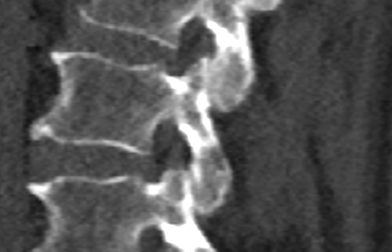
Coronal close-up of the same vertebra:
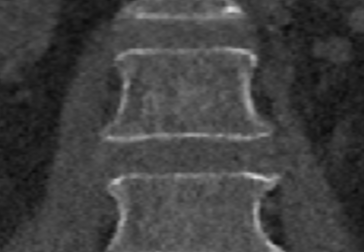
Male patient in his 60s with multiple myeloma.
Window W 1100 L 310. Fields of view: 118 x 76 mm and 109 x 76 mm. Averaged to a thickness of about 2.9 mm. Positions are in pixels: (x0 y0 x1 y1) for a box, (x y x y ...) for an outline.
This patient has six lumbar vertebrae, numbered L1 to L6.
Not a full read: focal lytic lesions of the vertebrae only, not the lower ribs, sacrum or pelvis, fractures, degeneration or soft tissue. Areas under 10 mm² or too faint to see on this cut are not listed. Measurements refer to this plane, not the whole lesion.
Sagittal and coronal CT close-ups of one vertebra, standard (polyenergetic) image; unenhanced low-dose dual-energy scan.
Region: lumbar spine.
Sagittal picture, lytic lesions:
- 1.0 x 0.7 cm osteolytic lesion, at (72 79 98 110); attenuation near 50 HU.
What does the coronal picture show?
1.0 x 0.6 cm osteolytic lesion, at (130 74 149 105).
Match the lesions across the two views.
Sagittal (72 79 98 110) matches coronal (130 74 149 105); AP 8 mm, transverse 6 mm, craniocaudal 9 mm.